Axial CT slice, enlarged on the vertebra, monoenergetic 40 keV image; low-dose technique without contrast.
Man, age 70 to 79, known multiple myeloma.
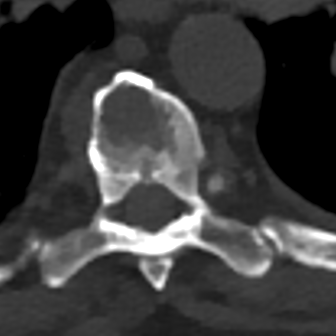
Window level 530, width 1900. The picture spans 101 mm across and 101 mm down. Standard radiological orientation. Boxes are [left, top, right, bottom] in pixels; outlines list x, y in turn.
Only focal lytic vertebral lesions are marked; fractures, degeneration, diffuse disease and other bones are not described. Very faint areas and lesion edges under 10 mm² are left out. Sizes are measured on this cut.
Region: thoracic spine.
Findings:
| Label | Size on this cut | Position |
|---|---|---|
| focal osteolytic lesion | 24 x 18 mm | outline [117, 86, 143, 89, 148, 100, 169, 116, 162, 138, 167, 142, 166, 146, 154, 150, 127, 137, 114, 146, 107, 139, 100, 119, 103, 101] |